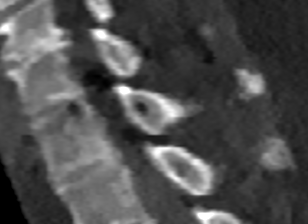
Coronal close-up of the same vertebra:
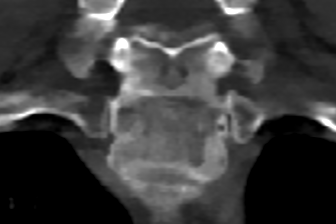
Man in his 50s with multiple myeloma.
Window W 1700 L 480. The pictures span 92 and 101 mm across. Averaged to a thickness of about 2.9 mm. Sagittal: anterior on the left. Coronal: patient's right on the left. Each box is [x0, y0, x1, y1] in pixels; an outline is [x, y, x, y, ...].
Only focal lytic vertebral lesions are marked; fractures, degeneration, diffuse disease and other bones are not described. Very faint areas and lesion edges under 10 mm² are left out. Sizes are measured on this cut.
Sagittal and coronal CT close-ups of one vertebra, monoenergetic 40 keV image; low-dose technique without contrast.
Region: cervical and thoracic spine.
Centered on T1. Also in view: C6, C7, T2 and T3.
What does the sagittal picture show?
| Label | Size on this cut | Position |
|---|---|---|
| lytic lesion | 7 mm | [67, 102, 82, 123] |
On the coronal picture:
| Finding | Size | Location |
|---|---|---|
| lytic lesion | 5 mm | [117, 106, 133, 119] |
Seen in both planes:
Sagittal [67, 102, 82, 123] matches coronal [117, 106, 133, 119]; AP 5 mm, transverse 5 mm, craniocaudal 6 mm.